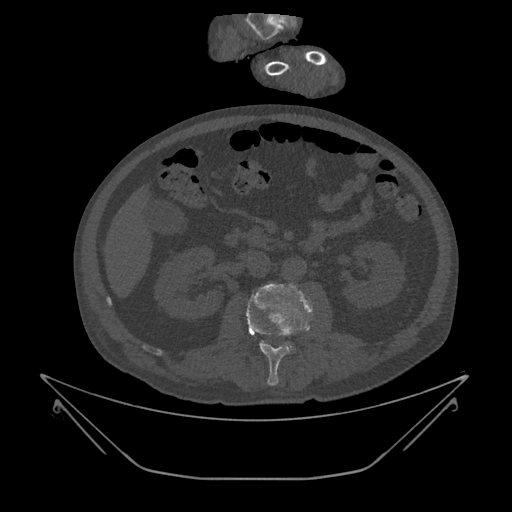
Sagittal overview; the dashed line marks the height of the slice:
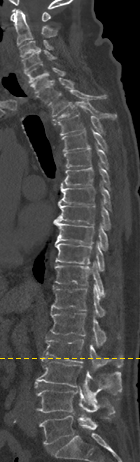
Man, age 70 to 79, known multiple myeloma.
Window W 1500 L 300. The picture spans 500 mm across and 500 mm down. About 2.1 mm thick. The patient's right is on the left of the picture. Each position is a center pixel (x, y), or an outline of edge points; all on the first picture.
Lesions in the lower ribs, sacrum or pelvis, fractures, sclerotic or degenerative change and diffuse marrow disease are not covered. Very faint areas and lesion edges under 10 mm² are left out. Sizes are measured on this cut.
Top picture: CT, axial slice, full field of view, conventional reconstruction; low-dose technique without contrast.
Level: L2.
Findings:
No focal lytic lesion is marked on this image.